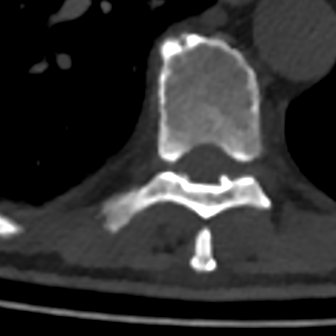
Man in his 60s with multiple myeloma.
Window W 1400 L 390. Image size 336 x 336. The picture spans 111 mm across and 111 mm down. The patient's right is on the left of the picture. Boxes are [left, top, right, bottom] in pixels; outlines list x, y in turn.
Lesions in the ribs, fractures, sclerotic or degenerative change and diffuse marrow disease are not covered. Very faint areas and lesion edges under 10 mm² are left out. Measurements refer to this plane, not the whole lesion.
Transverse CT image centered on the spine, monoenergetic 40 keV image; non-contrast, dual-layer spectral CT.
The slice lies in the thoracic spine.
Recorded lesions:
No focal lytic lesion is marked on this image.